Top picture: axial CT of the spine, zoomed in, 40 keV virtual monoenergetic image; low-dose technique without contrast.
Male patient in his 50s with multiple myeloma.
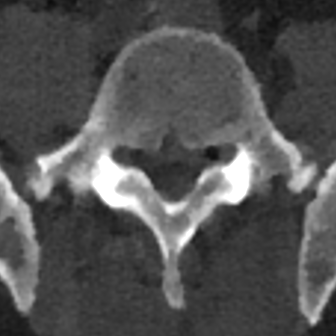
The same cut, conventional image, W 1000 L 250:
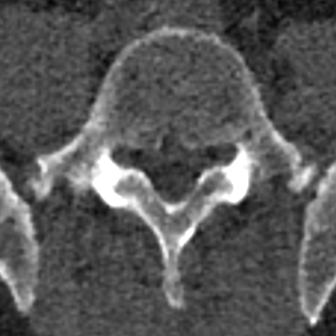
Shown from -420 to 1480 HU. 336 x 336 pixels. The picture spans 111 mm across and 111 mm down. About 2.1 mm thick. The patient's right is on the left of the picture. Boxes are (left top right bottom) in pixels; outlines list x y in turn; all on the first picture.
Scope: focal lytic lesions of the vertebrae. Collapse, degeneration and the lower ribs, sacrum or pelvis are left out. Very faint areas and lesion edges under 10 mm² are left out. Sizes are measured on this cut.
Lumbar spine.
The vertebra's cross-section is at (36 27 301 307).
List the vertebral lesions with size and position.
No lytic lesion is recorded on this cut.